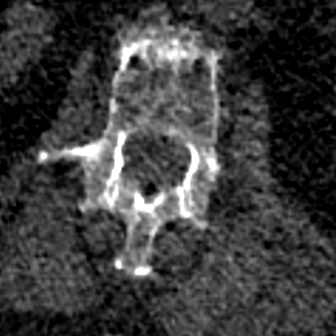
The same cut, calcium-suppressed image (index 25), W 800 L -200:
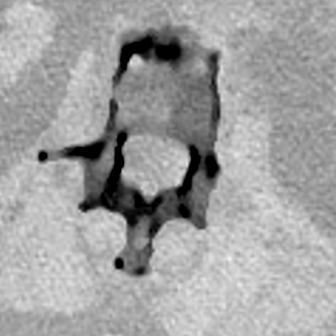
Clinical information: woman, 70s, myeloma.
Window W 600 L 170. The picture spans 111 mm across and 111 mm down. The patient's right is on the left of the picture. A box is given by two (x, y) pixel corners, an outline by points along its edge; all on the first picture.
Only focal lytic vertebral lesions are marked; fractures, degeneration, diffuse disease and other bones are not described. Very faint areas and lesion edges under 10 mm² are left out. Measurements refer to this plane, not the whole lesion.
First image: axial CT slice, enlarged on the vertebra, conventional reconstruction; non-contrast, dual-layer spectral CT.
Region: lumbar spine.
The slice cuts parts of L1 and L2.
Vertebra: (39, 28)-(219, 227).
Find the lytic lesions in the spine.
Lytic lesion, 5 x 4 mm, at (192, 59)-(205, 72).
Total: one lytic lesion.